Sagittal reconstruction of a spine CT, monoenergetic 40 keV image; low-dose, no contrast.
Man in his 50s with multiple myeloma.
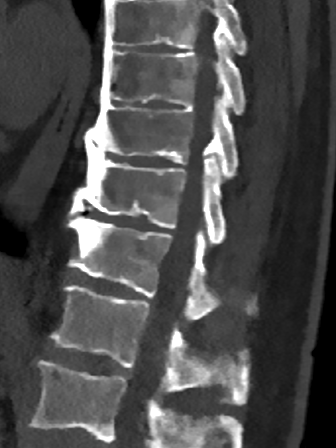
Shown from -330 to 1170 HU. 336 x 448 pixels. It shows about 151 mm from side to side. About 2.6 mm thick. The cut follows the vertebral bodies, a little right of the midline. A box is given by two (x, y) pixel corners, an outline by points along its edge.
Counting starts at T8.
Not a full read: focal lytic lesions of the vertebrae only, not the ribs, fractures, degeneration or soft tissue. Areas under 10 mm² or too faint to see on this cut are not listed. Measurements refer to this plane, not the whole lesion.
The image shows T8 to L2.
Levels:
T8: (105, 0)-(245, 53); T9: (100, 30)-(245, 113); T10: (88, 99)-(237, 177); T11: (69, 135)-(225, 244); T12: (69, 216)-(254, 318); L1: (51, 287)-(247, 404); L2: (31, 361)-(241, 447)
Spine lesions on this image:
| Label | Size on this cut | Position |
|---|---|---|
| focal osteolytic lesion | 20 by 15 mm | (113, 2)-(148, 42) |
| focal osteolytic lesion | 19 by 13 mm | (111, 55)-(139, 96) |
| focal osteolytic lesion | 16 by 8 mm | outline (109, 111) (123, 112) (125, 115) (125, 118) (121, 123) (123, 127) (121, 134) (127, 140) (126, 142) (122, 142) (120, 135) (114, 130) (110, 122) |